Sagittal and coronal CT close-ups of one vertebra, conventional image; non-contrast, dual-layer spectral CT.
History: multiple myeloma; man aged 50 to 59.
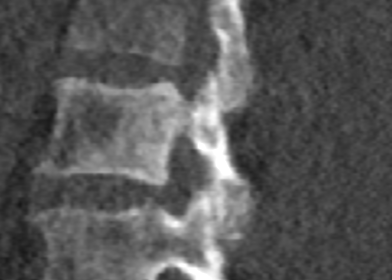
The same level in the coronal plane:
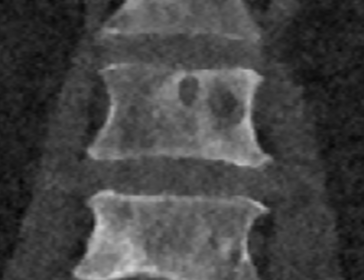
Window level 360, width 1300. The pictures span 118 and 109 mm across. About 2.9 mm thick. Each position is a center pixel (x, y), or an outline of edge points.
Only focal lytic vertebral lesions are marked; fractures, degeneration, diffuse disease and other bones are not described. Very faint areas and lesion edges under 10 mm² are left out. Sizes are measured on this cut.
Lumbar spine.
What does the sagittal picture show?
24 x 13 mm osteolytic lesion, outline (92, 99) (117, 115) (115, 125) (101, 142) (95, 141) (79, 128) (76, 147) (66, 153) (69, 165) (66, 168) (56, 167) (54, 157) (61, 148) (67, 115) (81, 113); mean about 70 HU.
7 x 5 mm osteolytic lesion, at center (64, 265).
5 x 3 mm osteolytic lesion, at center (160, 245).
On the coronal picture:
14 x 9 mm osteolytic lesion, outline (131, 106) (135, 106) (136, 109) (136, 126) (145, 131) (146, 138) (152, 141) (151, 146) (122, 145) (124, 131) (121, 124) (125, 120) (131, 123) (133, 121) (127, 113); mean about 50 HU.
9 x 6 mm osteolytic lesion, at center (188, 90).
13 x 8 mm osteolytic lesion, at center (222, 107); mean about 40 HU.
5 x 3 mm osteolytic lesion, at center (234, 257).
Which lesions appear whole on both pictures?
Sagittal center (86, 133) matches coronal center (222, 107); AP 19 mm, transverse 9 mm, craniocaudal 21 mm.
Sagittal center (64, 265) matches coronal center (234, 257); AP 6 mm, transverse 4 mm, craniocaudal 5 mm.